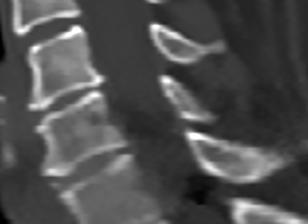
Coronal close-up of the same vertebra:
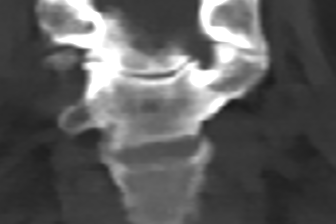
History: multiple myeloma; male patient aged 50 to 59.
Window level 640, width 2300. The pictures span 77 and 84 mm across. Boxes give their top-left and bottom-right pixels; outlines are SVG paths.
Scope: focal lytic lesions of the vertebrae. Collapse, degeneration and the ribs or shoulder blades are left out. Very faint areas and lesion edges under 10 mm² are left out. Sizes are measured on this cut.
Sagittal and coronal CT close-ups of one vertebra, 40 keV virtual monoenergetic image; low-dose technique without contrast.
Region: cervical and thoracic spine.
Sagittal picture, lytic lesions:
[{"label": "focal osteolytic lesion", "size": "0.4 x 0.3 cm", "location": "x1=85 y1=112 x2=102 y2=125"}]
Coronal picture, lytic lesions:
[{"label": "focal osteolytic lesion", "size": "0.4 x 0.3 cm", "location": "x1=141 y1=100 x2=158 y2=112"}]
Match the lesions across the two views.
Sagittal x1=85 y1=112 x2=102 y2=125 matches coronal x1=141 y1=100 x2=158 y2=112; AP 4 mm, transverse 4 mm, craniocaudal 3 mm.